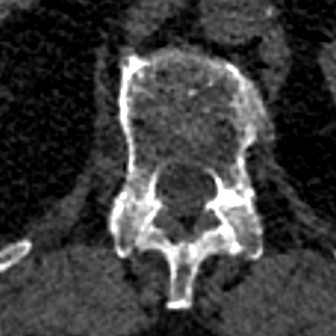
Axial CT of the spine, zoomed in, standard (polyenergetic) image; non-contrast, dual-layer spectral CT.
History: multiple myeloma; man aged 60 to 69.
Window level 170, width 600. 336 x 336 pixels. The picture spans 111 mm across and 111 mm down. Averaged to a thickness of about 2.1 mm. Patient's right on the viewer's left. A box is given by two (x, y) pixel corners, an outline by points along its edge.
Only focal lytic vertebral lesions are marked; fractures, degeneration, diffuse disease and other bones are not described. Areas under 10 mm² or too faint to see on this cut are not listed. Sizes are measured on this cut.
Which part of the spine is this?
Region: thoracic and lumbar spine.
The slice cuts parts of T12 and L1.
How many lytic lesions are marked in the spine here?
One osteolytic lesion.
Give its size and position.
41 mm osteolytic lesion, outline (188, 61) (187, 98) (217, 80) (229, 90) (229, 119) (238, 132) (238, 149) (234, 162) (220, 165) (220, 175) (207, 165) (195, 167) (190, 160) (181, 165) (168, 156) (153, 171) (135, 163) (132, 97) (139, 93) (142, 100) (150, 98) (144, 81) (171, 62).